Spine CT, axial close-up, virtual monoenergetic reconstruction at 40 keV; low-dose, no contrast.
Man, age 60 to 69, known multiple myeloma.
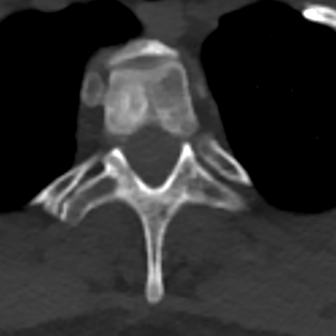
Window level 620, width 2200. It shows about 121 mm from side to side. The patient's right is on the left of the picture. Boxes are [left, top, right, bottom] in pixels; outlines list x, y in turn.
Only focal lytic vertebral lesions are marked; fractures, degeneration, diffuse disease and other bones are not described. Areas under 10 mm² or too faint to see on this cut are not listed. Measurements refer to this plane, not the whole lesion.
Region: thoracic spine.
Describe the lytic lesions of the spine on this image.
- 9 by 7 mm lytic lesion, at [161, 70, 182, 90].